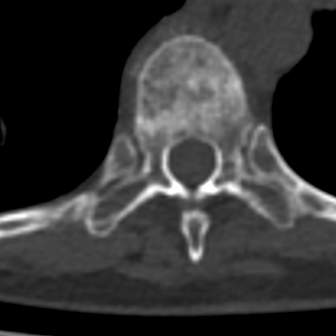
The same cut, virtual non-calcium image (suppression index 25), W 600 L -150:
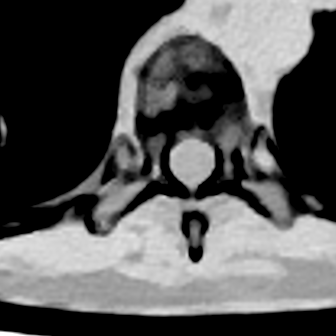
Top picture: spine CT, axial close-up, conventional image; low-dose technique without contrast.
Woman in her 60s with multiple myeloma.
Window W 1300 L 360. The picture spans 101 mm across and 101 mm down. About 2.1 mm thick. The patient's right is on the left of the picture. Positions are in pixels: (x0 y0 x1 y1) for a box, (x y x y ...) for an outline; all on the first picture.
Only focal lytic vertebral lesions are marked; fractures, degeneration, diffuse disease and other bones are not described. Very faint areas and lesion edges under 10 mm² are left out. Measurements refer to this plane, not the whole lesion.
The slice lies in the thoracic spine.
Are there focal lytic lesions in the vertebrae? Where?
No focal lytic lesion is marked on this image.